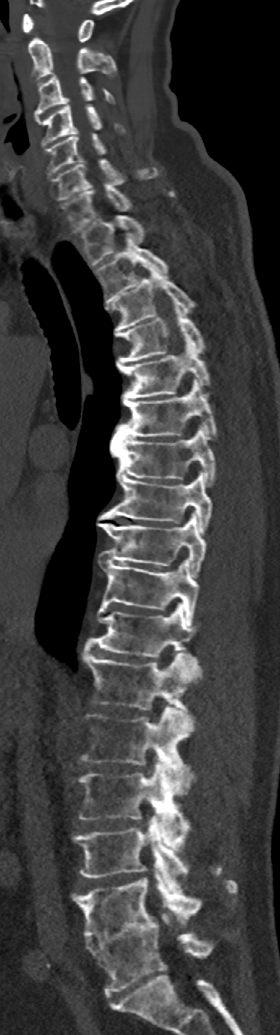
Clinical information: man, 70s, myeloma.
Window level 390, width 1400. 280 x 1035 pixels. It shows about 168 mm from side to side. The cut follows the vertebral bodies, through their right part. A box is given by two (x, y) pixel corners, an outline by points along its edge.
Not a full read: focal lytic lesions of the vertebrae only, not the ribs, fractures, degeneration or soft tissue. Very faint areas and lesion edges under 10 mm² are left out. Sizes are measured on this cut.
Spine CT, sagittal reformat, conventional reconstruction; low-dose, no contrast.
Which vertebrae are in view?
Levels shown: C1 to L5.
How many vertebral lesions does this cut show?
19 focal lytic lesions.
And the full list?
- 5 x 3 mm focal lytic lesion, at (47, 86)-(52, 93).
- 13 x 5 mm focal lytic lesion, at (53, 114)-(60, 135).
- 11 x 6 mm focal lytic lesion, at (56, 146)-(65, 163).
- 6 x 5 mm focal lytic lesion, at (63, 175)-(70, 183).
- 6 x 5 mm focal lytic lesion, at (71, 203)-(80, 211).
- 17 x 9 mm focal lytic lesion, at (89, 231)-(104, 258).
- 6 x 5 mm focal lytic lesion, at (108, 284)-(115, 292).
- 10 x 8 mm focal lytic lesion, at (117, 259)-(130, 274).
- 5 x 4 mm focal lytic lesion, at (159, 337)-(166, 345).
- 12 x 9 mm focal lytic lesion, at (157, 362)-(174, 378).
- 5 x 3 mm focal lytic lesion, at (143, 427)-(148, 433).
- 12 x 6 mm focal lytic lesion, at (157, 404)-(167, 422).
- 6 x 4 mm focal lytic lesion, at (174, 403)-(181, 410).
- 18 x 6 mm focal lytic lesion, at (158, 446)-(168, 475).
- 9 x 7 mm focal lytic lesion, at (178, 449)-(190, 460).
- 7 x 5 mm focal lytic lesion, at (131, 619)-(138, 629).
- 6 x 3 mm focal lytic lesion, at (110, 693)-(117, 700).
- 13 x 5 mm focal lytic lesion, at (92, 777)-(99, 798).
- 6 x 4 mm focal lytic lesion, at (108, 945)-(114, 953).